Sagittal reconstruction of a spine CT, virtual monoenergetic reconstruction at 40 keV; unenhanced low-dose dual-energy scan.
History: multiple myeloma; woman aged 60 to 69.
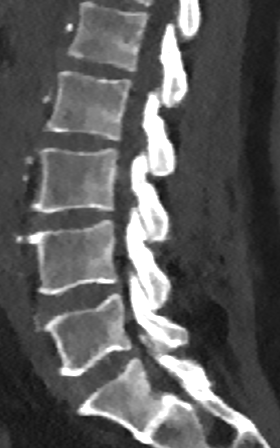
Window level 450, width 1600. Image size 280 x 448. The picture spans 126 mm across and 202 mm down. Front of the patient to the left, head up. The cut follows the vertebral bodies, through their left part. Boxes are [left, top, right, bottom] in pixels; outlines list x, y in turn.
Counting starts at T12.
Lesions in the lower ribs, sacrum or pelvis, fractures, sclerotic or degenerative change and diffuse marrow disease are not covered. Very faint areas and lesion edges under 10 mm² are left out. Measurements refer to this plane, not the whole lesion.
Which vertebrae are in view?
Levels shown: T12 to L5.
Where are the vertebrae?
T12: [135, 0, 200, 38]; L1: [68, 2, 187, 105]; L2: [47, 72, 174, 174]; L3: [34, 148, 167, 240]; L4: [27, 208, 169, 309]; L5: [47, 277, 187, 375]
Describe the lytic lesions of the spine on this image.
No lytic lesion was outlined on this cut.